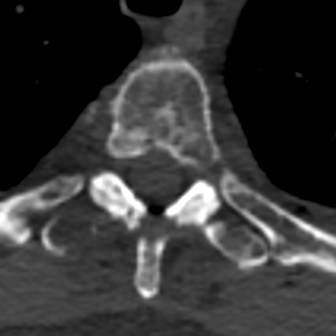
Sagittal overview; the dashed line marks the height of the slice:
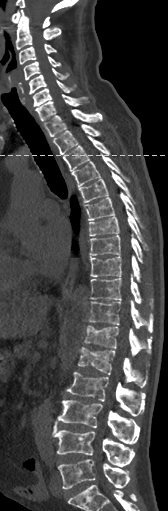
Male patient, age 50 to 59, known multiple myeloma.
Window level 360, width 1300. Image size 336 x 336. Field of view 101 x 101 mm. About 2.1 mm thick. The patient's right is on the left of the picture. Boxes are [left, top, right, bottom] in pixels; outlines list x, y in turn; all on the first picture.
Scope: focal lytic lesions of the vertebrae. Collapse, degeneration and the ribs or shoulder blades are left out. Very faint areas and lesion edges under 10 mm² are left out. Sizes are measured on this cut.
First image: spine CT, axial close-up, conventional reconstruction; low-dose technique without contrast.
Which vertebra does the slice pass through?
The slice cuts parts of T3 and T4.
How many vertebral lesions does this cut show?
One focal osteolytic lesion.
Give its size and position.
1.9 x 1.3 cm focal osteolytic lesion, in 2 parts (size of the first), [125, 82, 174, 128] and outline [189, 82, 196, 83, 203, 109, 203, 137, 209, 143, 209, 159, 205, 163, 185, 153, 185, 147, 194, 144, 200, 138, 200, 133, 188, 125, 175, 123, 175, 107, 185, 98, 185, 86].